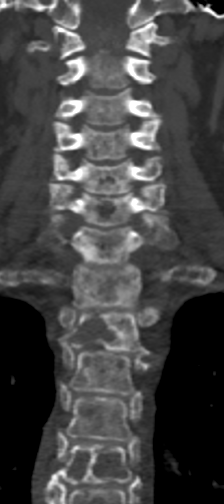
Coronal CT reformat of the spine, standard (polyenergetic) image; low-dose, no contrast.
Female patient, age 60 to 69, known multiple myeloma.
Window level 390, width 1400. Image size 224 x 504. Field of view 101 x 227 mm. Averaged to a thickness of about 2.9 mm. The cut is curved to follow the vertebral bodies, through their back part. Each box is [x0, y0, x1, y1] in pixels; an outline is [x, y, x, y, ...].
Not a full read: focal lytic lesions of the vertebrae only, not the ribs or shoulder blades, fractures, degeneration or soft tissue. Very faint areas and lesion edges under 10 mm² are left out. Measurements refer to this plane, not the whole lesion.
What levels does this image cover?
Vertebrae in view: C1 to T6.
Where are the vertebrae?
C1: [26, 23, 170, 57]
C2: [58, 56, 156, 87]
C3: [56, 90, 157, 123]
C4: [54, 119, 159, 158]
C5: [52, 154, 161, 194]
C6: [49, 184, 166, 226]
C7: [39, 214, 176, 263]
T1: [73, 266, 141, 307]
T2: [67, 310, 140, 350]
T3: [71, 352, 133, 394]
T4: [67, 398, 131, 441]
T5: [58, 444, 131, 483]
T6: [69, 490, 124, 503]
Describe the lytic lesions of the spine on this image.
5 x 2 mm osteolytic lesion, at [103, 177, 114, 182].
8 x 7 mm osteolytic lesion, at [97, 201, 114, 217].
18 x 14 mm osteolytic lesion, outline [93, 314, 98, 314, 105, 325, 105, 328, 111, 334, 111, 339, 104, 340, 98, 338, 91, 345, 74, 340, 72, 336, 77, 331, 78, 326, 91, 319].
7 x 4 mm osteolytic lesion, at [81, 408, 96, 416].
4 x 4 mm osteolytic lesion, at [111, 411, 120, 419].
16 x 11 mm osteolytic lesion, in 2 parts (size of the first), outline [109, 453, 116, 453, 120, 456, 118, 458, 120, 465, 126, 473, 124, 477, 99, 476, 93, 471, 93, 467, 97, 463, 99, 455] and outline [82, 452, 87, 453, 89, 457, 85, 463, 83, 475, 81, 478, 76, 478, 68, 473, 67, 467, 71, 465, 76, 455].
Partly shown osteolytic lesion, at [89, 498, 105, 503].